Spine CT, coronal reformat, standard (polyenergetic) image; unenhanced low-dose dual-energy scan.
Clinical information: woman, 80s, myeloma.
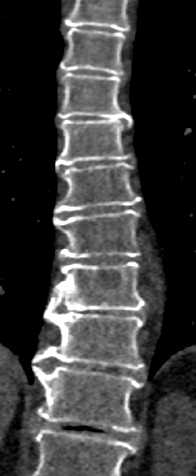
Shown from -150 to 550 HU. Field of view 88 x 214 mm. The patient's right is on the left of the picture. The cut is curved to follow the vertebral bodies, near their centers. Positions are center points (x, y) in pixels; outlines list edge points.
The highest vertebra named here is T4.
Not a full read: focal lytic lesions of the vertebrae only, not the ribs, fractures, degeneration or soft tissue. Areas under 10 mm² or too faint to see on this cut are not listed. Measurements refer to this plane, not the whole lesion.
Levels shown: T4 to L1.
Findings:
[{"label": "focal lytic lesion", "size": "partly visible", "location": "center (85, 9)"},
{"label": "focal lytic lesion", "size": "10 x 8 mm", "location": "center (108, 279)", "density": "mean about 60 HU"}]